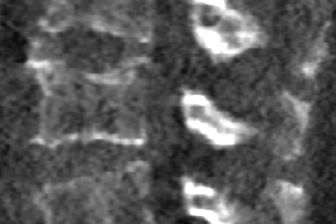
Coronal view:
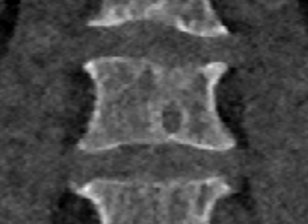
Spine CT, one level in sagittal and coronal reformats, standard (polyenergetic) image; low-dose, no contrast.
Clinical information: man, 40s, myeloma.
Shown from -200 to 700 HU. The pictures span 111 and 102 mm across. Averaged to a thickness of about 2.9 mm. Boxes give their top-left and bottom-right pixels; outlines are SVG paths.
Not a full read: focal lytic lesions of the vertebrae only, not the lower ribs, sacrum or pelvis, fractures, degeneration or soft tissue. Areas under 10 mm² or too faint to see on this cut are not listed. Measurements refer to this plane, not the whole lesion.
Lumbar spine.
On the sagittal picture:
Focal lytic lesion, partly visible, at x1=75 y1=0 x2=101 y2=12. Focal lytic lesion, 2.0 x 1.3 cm, at x1=60 y1=95 x2=118 y2=133. 0.9 x 0.5 cm focal lytic lesion, at x1=134 y1=63 x2=153 y2=87. Partly visible focal lytic lesion, outline M63 192L79 200L78 209L88 213L85 223H75L80 216V211L73 206H69L65 214L55 213L51 202Z. Focal lytic lesion, partly visible, at x1=111 y1=174 x2=144 y2=223.
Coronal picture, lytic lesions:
Focal lytic lesion, 0.6 x 0.3 cm, at x1=143 y1=70 x2=153 y2=88. Focal lytic lesion, 0.9 x 0.6 cm, at x1=162 y1=105 x2=179 y2=132. 2.0 x 0.8 cm focal lytic lesion, at x1=183 y1=74 x2=206 y2=135. 0.8 x 0.4 cm focal lytic lesion, seen as 2 separate areas, of which the first was measured, x1=198 y1=185 x2=212 y2=207 and x1=171 y1=190 x2=185 y2=208.
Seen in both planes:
Sagittal x1=60 y1=95 x2=118 y2=133 matches coronal x1=162 y1=105 x2=179 y2=132; AP 19 mm, transverse 6 mm, craniocaudal 13 mm.